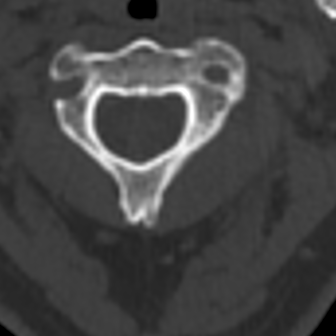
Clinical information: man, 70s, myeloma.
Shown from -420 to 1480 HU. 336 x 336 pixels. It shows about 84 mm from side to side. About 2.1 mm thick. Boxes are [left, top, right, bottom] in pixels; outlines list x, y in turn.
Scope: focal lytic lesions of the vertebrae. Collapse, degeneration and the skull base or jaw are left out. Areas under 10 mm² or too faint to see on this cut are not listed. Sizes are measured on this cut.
Spine CT, axial close-up, standard (polyenergetic) image; low-dose technique without contrast.
Level: C2.
C2 lies at [49, 37, 244, 226].
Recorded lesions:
No lytic lesion was outlined on this cut.